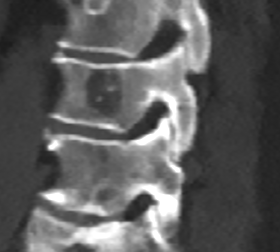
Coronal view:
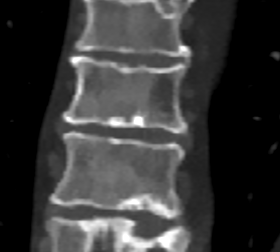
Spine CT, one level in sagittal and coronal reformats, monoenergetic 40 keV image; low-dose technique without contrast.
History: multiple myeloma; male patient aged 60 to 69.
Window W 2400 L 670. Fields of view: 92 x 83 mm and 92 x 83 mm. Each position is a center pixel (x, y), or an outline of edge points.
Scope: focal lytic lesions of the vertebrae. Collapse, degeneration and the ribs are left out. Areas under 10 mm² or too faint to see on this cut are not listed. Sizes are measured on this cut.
Region: thoracic spine.
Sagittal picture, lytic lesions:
[{"label": "lytic lesion", "size": "1.7 x 1.1 cm", "location": "center (103, 93)"},
{"label": "lytic lesion", "size": "partly visible", "location": "center (78, 248)"}]
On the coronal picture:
[{"label": "lytic lesion", "size": "0.5 x 0.4 cm", "location": "center (89, 81)"},
{"label": "lytic lesion", "size": "1.6 x 0.8 cm", "location": "center (159, 95)"},
{"label": "lytic lesion", "size": "partly visible", "location": "center (103, 241)"}]
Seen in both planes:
Sagittal center (103, 93) matches coronal center (159, 95); AP 11 mm, transverse 8 mm, craniocaudal 16 mm.